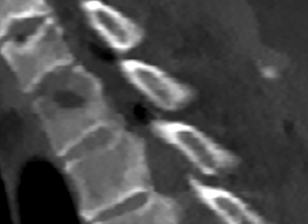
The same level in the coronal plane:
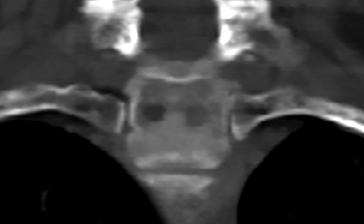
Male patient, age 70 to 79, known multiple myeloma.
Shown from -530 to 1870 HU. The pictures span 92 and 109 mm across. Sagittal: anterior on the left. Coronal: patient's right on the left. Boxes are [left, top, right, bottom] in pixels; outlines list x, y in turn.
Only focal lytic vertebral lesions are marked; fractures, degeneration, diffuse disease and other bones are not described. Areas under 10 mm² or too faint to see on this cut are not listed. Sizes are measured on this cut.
Two enlarged CT reformats of a vertebra, sagittal then coronal, virtual monoenergetic reconstruction at 40 keV; low-dose technique without contrast.
Cervical and thoracic spine.
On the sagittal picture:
- 10 by 5 mm focal osteolytic lesion, at [53, 90, 84, 107].
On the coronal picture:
8 by 5 mm focal osteolytic lesion, at [140, 104, 165, 122].
7 by 6 mm focal osteolytic lesion, at [186, 106, 207, 126].
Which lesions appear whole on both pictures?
Sagittal [53, 90, 84, 107] matches coronal [140, 104, 165, 122]; AP 9 mm, transverse 8 mm, craniocaudal 6 mm.